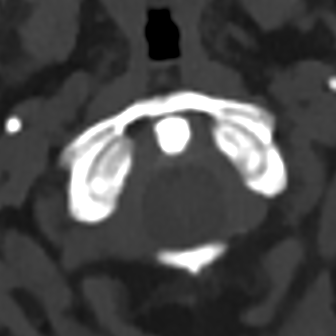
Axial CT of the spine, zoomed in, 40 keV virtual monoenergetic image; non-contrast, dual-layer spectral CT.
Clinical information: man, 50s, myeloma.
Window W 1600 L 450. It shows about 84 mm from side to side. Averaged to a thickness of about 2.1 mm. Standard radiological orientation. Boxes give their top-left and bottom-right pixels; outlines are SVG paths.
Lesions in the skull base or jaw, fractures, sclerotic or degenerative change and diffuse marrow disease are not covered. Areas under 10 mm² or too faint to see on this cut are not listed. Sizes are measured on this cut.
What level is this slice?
The slice cuts parts of C1 and C2.
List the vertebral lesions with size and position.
No focal lytic lesion is marked on this image.